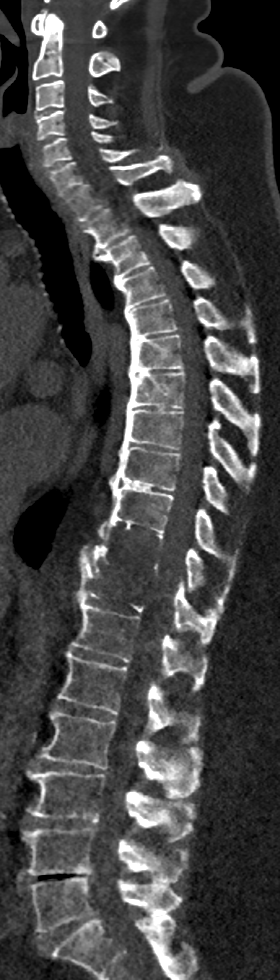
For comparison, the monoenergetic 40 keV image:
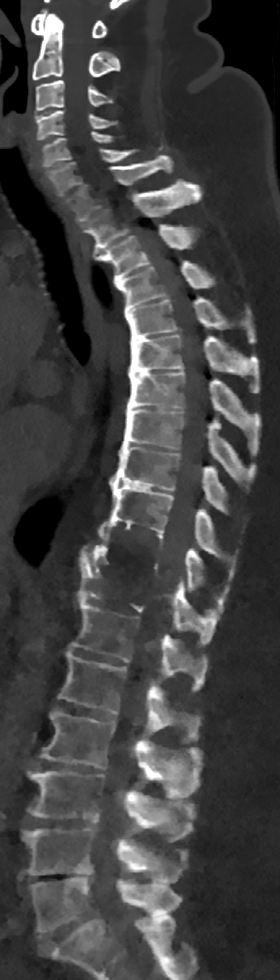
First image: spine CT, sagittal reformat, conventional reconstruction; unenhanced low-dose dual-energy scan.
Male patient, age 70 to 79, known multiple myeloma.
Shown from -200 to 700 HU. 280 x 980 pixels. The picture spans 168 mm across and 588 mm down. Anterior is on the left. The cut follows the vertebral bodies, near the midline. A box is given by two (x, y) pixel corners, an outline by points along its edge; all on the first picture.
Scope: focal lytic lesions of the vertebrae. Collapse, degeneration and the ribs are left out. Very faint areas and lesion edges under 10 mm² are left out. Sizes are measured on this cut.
The image shows C1 to L5.
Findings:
Focal lytic lesion, 16 by 9 mm, at (127, 450)-(141, 476). Focal lytic lesion, 17 by 7 mm, at (122, 493)-(137, 516). 48 by 32 mm focal lytic lesion, outline (113, 530) (154, 535) (158, 539) (152, 554) (153, 572) (149, 576) (145, 603) (141, 605) (122, 600) (119, 590) (111, 592) (104, 588) (109, 580) (102, 575) (100, 568) (110, 563) (107, 554). Focal lytic lesion, 12 by 10 mm, at (101, 636)-(119, 652).
Total: four focal lytic lesions. The largest measures 48 by 32 mm.